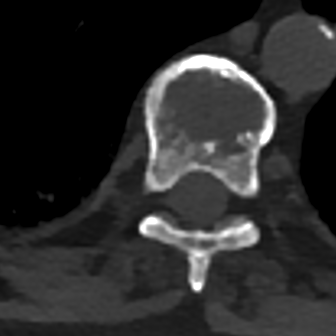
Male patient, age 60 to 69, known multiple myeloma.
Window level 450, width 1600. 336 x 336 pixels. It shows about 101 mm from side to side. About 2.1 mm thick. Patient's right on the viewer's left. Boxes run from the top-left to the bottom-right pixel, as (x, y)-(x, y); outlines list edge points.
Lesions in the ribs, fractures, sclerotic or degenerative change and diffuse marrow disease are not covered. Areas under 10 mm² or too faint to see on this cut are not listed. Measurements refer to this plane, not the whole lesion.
Spine CT, axial close-up, monoenergetic 40 keV image; low-dose technique without contrast.
Thoracic spine.
Levels in the slice: T6 and T7.
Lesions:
31 x 22 mm osteolytic lesion, outline (187, 71) (208, 71) (258, 94) (262, 127) (236, 135) (240, 153) (219, 151) (215, 139) (191, 142) (183, 129) (172, 136) (175, 111) (166, 102) (165, 91).
Summary: one osteolytic lesion.